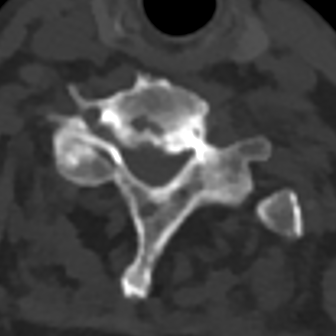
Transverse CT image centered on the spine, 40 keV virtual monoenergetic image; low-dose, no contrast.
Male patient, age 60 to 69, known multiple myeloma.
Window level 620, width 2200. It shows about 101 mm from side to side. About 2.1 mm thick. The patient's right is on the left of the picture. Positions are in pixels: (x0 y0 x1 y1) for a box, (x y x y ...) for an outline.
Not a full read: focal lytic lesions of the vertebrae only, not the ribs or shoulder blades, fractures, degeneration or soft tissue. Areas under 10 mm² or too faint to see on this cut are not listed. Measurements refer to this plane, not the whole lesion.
The slice lies in the cervical and thoracic spine.
Levels in the slice: C6, C7 and T1.
Findings:
Focal lytic lesion, 8 by 4 mm, at (132 116 158 130).